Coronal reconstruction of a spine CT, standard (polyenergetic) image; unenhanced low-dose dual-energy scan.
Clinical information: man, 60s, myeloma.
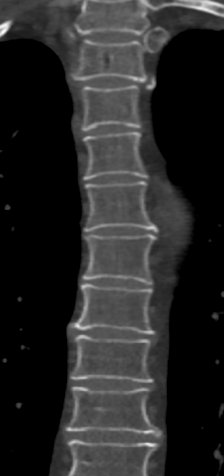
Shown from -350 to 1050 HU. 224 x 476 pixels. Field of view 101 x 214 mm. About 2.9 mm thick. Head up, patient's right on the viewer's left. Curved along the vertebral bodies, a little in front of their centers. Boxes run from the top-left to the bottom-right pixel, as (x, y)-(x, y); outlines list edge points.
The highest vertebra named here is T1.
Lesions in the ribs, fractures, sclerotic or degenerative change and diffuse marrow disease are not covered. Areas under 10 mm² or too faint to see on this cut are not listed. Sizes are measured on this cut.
The image shows T1 to T10.
Lesions:
Partly visible osteolytic lesion, at (128, 0)-(139, 11). Osteolytic lesion, 0.7 x 0.2 cm, at (103, 53)-(108, 67).
Summary: two osteolytic lesions.